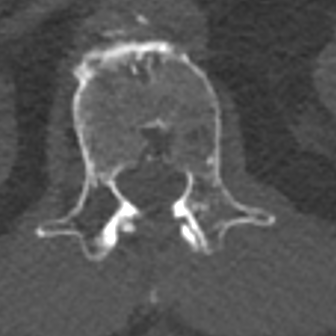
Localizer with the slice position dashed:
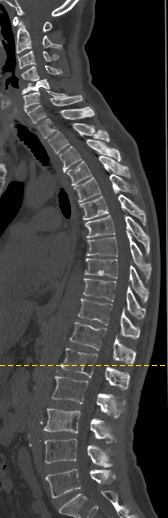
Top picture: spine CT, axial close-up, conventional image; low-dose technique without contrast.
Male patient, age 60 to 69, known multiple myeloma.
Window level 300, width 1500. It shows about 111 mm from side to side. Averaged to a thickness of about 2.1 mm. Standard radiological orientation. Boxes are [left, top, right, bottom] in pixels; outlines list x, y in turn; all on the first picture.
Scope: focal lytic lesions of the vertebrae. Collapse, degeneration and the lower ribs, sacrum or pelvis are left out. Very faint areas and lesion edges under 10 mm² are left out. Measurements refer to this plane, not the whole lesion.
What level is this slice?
Level: L1.
L1 lies at [35, 39, 274, 260].
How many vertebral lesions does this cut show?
Three focal osteolytic lesions.
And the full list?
- Focal osteolytic lesion, 18 mm, at [74, 187, 117, 239].
- Focal osteolytic lesion, 6 mm, at [131, 66, 147, 82].
- Focal osteolytic lesion, 12 mm, at [142, 128, 173, 156].